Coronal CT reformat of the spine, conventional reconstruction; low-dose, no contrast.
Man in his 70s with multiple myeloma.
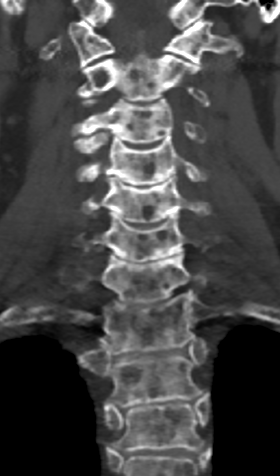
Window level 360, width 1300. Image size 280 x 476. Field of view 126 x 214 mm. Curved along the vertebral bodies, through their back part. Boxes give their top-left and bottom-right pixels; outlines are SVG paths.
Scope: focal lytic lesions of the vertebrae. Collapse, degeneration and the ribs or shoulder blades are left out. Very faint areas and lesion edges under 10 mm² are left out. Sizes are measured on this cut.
The image shows C1 to T4.
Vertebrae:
C1: x1=40 y1=20 x2=242 y2=65; C2: x1=77 y1=55 x2=209 y2=105; C3: x1=72 y1=98 x2=203 y2=143; C4: x1=74 y1=134 x2=205 y2=185; C5: x1=85 y1=177 x2=209 y2=223; C6: x1=78 y1=213 x2=204 y2=261; C7: x1=62 y1=254 x2=205 y2=302; T1: x1=103 y1=296 x2=192 y2=353; T2: x1=111 y1=356 x2=201 y2=406; T3: x1=117 y1=403 x2=203 y2=451; T4: x1=124 y1=455 x2=197 y2=475
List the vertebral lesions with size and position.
8 x 6 mm lytic lesion, at x1=94 y1=71 x2=107 y2=86. Lytic lesion, 5 x 4 mm, at x1=130 y1=71 x2=138 y2=81. Lytic lesion, 9 x 5 mm, at x1=143 y1=159 x2=153 y2=178. Lytic lesion, 6 x 5 mm, at x1=143 y1=206 x2=153 y2=219. 5 x 4 mm lytic lesion, at x1=156 y1=230 x2=166 y2=239. 4 x 4 mm lytic lesion, at x1=148 y1=281 x2=156 y2=289. Lytic lesion, 5 x 3 mm, at x1=172 y1=268 x2=181 y2=276. Lytic lesion, 16 x 8 mm, at x1=149 y1=303 x2=181 y2=322; attenuation near 10 HU. 10 x 7 mm lytic lesion, at x1=122 y1=367 x2=140 y2=382; attenuation near 50 HU. 5 x 5 mm lytic lesion, at x1=149 y1=387 x2=159 y2=397. Lytic lesion, 6 x 3 mm, at x1=156 y1=425 x2=164 y2=435. Lytic lesion, 8 x 5 mm, at x1=165 y1=409 x2=179 y2=423.
Total: twelve lytic lesions. The largest measures 16 x 8 mm.